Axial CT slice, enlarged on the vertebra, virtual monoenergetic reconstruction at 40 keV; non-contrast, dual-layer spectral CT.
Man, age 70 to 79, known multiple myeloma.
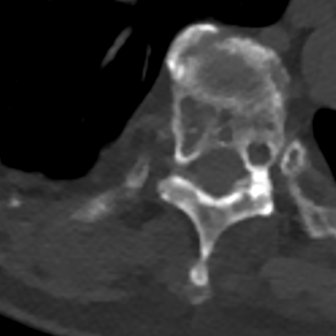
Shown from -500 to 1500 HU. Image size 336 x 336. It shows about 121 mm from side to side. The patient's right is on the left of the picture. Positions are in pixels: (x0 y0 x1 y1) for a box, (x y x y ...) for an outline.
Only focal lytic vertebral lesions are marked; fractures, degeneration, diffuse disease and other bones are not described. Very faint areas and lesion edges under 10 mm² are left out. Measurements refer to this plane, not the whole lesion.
Region: thoracic spine.
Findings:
7 mm focal osteolytic lesion, at (184 133 199 148).
9 mm focal osteolytic lesion, at (246 142 269 165).